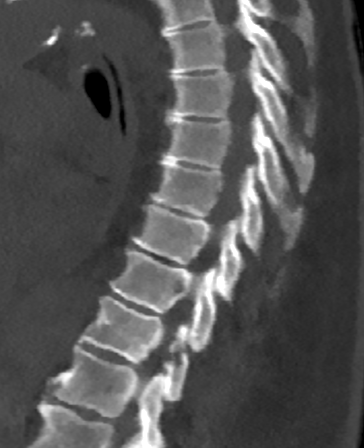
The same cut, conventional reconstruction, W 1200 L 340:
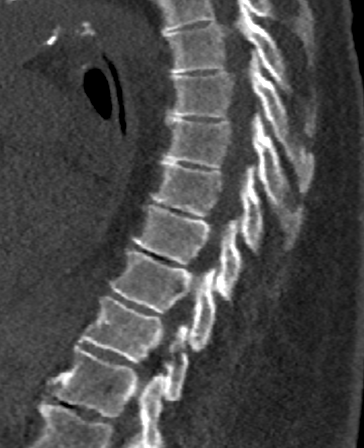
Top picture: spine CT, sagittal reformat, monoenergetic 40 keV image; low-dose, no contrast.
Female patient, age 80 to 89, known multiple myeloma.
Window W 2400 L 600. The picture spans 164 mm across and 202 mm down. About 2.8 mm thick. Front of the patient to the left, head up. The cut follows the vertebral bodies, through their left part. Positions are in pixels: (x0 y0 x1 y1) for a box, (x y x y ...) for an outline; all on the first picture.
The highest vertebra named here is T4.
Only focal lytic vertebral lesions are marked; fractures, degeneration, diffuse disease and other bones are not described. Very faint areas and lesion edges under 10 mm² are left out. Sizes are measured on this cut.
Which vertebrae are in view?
Levels shown: T4 to L1.
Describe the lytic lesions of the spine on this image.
- 11 mm focal osteolytic lesion, at (169 345 191 365).